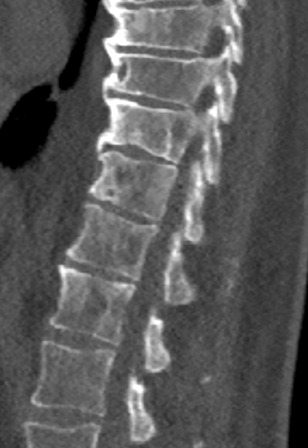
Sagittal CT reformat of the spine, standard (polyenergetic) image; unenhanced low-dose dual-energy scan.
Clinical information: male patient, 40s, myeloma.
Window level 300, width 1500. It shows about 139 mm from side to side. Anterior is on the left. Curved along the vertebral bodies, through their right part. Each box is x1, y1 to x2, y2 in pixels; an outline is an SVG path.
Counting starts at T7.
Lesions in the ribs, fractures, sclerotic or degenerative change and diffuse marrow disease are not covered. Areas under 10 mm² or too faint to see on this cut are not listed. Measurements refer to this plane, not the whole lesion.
The image shows T7 to L3.
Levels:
T7: x1=111 y1=0 x2=244 y2=6; T8: x1=103 y1=0 x2=242 y2=62; T9: x1=102 y1=47 x2=236 y2=121; T10: x1=96 y1=95 x2=220 y2=184; T11: x1=89 y1=152 x2=203 y2=242; T12: x1=66 y1=204 x2=194 y2=304; L1: x1=48 y1=265 x2=170 y2=373; L2: x1=31 y1=341 x2=155 y2=441; L3: x1=24 y1=421 x2=99 y2=447
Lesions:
9 mm osteolytic lesion, at x1=172 y1=121 x2=186 y2=139. Osteolytic lesion, 9 mm, at x1=116 y1=168 x2=133 y2=182. 5 mm osteolytic lesion, at x1=131 y1=193 x2=140 y2=201. 14 mm osteolytic lesion, at x1=120 y1=236 x2=140 y2=265. 14 mm osteolytic lesion, at x1=84 y1=288 x2=106 y2=317.
In all, five osteolytic lesions on this image.